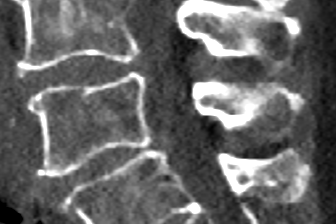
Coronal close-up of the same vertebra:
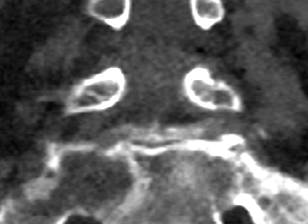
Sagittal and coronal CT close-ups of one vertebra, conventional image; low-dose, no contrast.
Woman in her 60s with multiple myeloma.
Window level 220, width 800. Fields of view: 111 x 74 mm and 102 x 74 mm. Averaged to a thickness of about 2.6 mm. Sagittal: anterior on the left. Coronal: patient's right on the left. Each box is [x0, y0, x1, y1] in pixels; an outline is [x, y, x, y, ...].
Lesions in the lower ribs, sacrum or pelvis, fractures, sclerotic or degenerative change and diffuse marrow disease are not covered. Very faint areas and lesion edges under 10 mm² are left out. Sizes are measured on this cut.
Lumbar spine.
The pictures are centered on L5. Also in view: L4.
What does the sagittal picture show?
8 x 5 mm focal osteolytic lesion, at [140, 159, 154, 179].
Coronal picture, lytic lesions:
10 x 6 mm focal osteolytic lesion, at [137, 154, 167, 172].
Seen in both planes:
The lesion at [140, 159, 154, 179] (sagittal) is the one at [137, 154, 167, 172] (coronal): 5 mm front to back, 10 mm side to side, 7 mm tall.